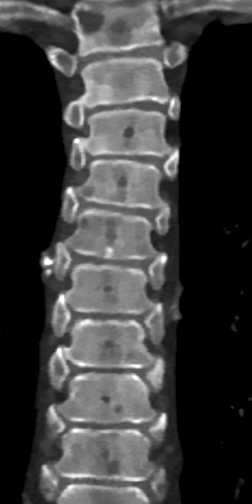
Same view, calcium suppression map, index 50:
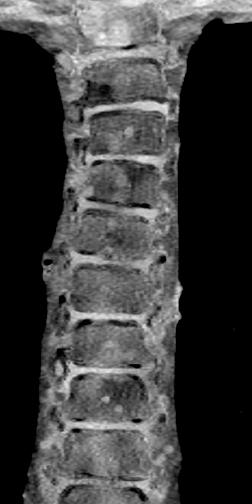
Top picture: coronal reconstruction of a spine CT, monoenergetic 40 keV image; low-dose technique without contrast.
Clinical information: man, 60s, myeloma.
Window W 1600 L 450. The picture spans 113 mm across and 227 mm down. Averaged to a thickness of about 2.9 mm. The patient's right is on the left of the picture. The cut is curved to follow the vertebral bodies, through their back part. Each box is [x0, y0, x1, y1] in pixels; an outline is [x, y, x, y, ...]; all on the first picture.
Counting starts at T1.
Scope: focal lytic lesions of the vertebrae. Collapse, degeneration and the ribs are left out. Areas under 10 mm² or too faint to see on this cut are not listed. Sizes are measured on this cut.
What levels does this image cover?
Levels shown: T1 to T10.
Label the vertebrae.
T1: [72, 0, 163, 55]; T2: [81, 58, 169, 107]; T3: [87, 109, 169, 156]; T4: [77, 160, 160, 207]; T5: [68, 209, 154, 259]; T6: [66, 264, 152, 313]; T7: [68, 320, 152, 367]; T8: [59, 373, 154, 422]; T9: [55, 428, 152, 480]; T10: [57, 484, 147, 503]
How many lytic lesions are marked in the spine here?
Two osteolytic lesions.
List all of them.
Osteolytic lesion, 1.3 x 1.0 cm, at [77, 9, 104, 32].
Osteolytic lesion, 0.4 x 0.4 cm, at [118, 177, 126, 185].